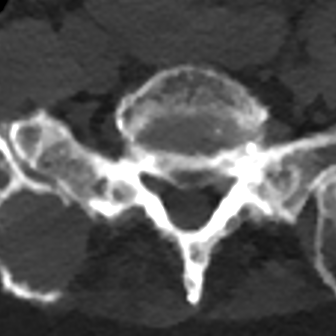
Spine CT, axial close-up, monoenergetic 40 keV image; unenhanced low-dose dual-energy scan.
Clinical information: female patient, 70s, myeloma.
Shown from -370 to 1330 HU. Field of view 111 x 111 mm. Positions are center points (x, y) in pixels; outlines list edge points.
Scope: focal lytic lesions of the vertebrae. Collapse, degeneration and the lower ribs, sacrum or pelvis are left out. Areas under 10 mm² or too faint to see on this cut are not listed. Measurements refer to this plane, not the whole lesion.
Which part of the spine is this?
The slice lies in the lumbar spine.
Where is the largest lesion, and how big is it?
- Focal lytic lesion, 1.4 x 0.7 cm, outline (180, 73) (184, 73) (190, 81) (198, 76) (204, 78) (192, 95) (190, 95) (190, 89) (182, 81) (177, 84) (177, 89) (173, 93) (164, 92) (164, 82) (169, 77).